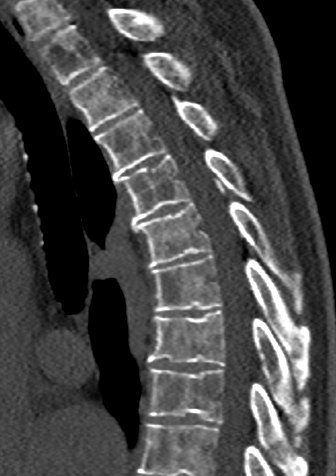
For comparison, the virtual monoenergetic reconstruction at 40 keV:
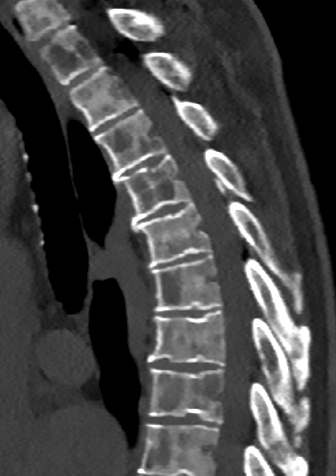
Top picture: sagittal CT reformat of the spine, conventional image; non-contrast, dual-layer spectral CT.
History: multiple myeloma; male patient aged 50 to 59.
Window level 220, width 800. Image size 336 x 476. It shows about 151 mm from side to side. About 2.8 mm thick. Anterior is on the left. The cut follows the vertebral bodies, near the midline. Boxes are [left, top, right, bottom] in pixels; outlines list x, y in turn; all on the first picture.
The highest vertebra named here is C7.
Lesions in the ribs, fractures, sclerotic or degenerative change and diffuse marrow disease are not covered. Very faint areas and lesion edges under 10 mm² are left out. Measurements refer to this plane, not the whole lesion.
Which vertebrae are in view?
Levels shown: C7 to T9.
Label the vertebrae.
C7: [15, 0, 69, 40]; T1: [42, 9, 162, 84]; T2: [70, 52, 188, 130]; T3: [95, 99, 217, 180]; T4: [119, 150, 250, 223]; T5: [136, 182, 293, 286]; T6: [152, 256, 309, 366]; T7: [148, 312, 305, 411]; T8: [149, 369, 305, 475]; T9: [138, 425, 272, 475]
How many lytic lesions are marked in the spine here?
Eight focal osteolytic lesions.
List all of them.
- 14 mm focal osteolytic lesion, in 2 parts (size of the first), [50, 47, 76, 68] and [77, 41, 90, 57].
- 10 mm focal osteolytic lesion, at [115, 131, 129, 151].
- 10 mm focal osteolytic lesion, at [140, 140, 160, 152].
- 21 mm focal osteolytic lesion, outline [161, 171, 164, 171, 162, 176, 169, 180, 174, 186, 174, 196, 171, 199, 156, 202, 150, 209, 143, 212, 144, 207, 142, 200, 140, 196, 134, 192, 131, 183, 140, 175, 147, 187, 153, 192, 158, 181, 151, 179, 150, 174].
- 16 mm focal osteolytic lesion, at [161, 273, 179, 304].
- 16 mm focal osteolytic lesion, at [261, 339, 277, 372].
- 12 mm focal osteolytic lesion, at [206, 375, 221, 400].
- 7 mm focal osteolytic lesion, at [159, 441, 167, 455].